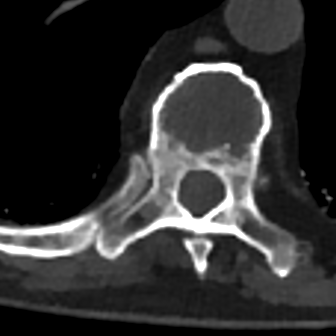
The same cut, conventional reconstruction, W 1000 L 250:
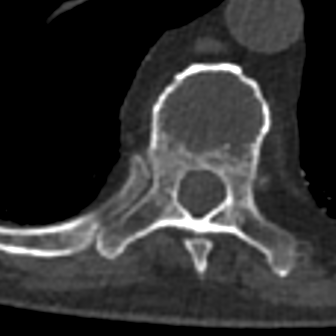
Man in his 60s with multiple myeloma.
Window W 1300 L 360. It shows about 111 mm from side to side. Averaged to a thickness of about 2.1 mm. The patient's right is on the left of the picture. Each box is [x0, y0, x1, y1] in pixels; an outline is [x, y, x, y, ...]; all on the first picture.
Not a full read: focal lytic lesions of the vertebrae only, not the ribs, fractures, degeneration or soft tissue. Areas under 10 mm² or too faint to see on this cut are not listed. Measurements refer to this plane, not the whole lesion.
Top picture: spine CT, axial close-up, monoenergetic 40 keV image; unenhanced low-dose dual-energy scan.
Region: thoracic spine.
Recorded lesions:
Osteolytic lesion, 32 mm, outline [201, 72, 232, 73, 252, 90, 259, 104, 262, 122, 240, 157, 230, 153, 228, 143, 192, 151, 174, 138, 172, 129, 165, 129, 168, 97].
Summary: one osteolytic lesion.